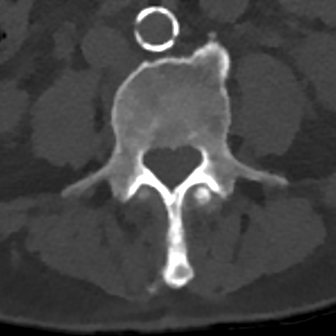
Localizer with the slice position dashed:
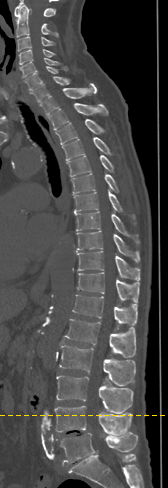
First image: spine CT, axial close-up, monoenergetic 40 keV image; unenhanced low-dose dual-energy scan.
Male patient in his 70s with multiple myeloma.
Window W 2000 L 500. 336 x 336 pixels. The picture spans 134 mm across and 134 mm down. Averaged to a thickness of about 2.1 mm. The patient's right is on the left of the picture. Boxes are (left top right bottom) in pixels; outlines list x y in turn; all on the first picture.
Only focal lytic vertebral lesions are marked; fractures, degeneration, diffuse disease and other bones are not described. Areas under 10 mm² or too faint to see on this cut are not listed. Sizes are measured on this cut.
Levels in the slice: L3 and L4.
Vertebra: (64 43 284 287).
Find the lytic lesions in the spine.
No lytic lesion was outlined on this cut.